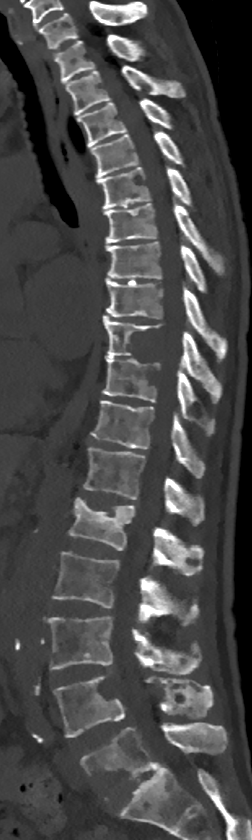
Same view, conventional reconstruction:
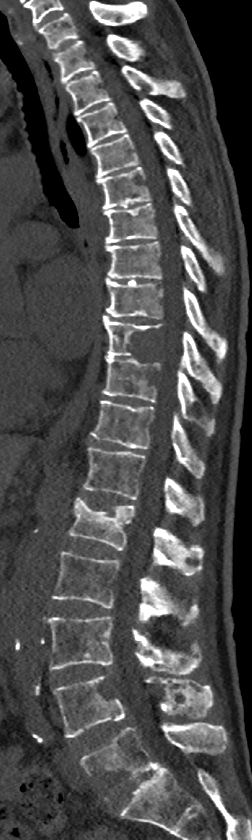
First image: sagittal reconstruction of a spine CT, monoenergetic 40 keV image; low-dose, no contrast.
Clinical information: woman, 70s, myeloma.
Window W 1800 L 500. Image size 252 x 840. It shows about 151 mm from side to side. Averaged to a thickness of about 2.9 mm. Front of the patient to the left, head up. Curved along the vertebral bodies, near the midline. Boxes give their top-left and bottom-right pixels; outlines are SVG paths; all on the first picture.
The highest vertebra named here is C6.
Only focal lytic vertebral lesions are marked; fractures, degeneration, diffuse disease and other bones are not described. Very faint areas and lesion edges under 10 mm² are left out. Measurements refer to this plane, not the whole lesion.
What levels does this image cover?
The image shows C6 to L5.
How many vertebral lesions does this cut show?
18 lytic lesions.
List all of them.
Lytic lesion, 0.5 x 0.3 cm, at x1=44 y1=4 x2=51 y2=9.
Lytic lesion, 0.5 x 0.4 cm, at x1=70 y1=58 x2=76 y2=64.
Lytic lesion, 0.5 x 0.4 cm, at x1=78 y1=99 x2=84 y2=107.
Lytic lesion, 0.7 x 0.5 cm, at x1=90 y1=126 x2=98 y2=137.
Lytic lesion, 0.5 x 0.3 cm, at x1=103 y1=164 x2=110 y2=169.
Lytic lesion, 0.7 x 0.4 cm, at x1=113 y1=184 x2=120 y2=194.
Lytic lesion, 0.8 x 0.6 cm, at x1=133 y1=175 x2=144 y2=185.
Lytic lesion, 1.0 x 0.3 cm, at x1=116 y1=295 x2=121 y2=310.
Lytic lesion, 3.0 x 1.3 cm, seen as 2 separate areas, of which the first was measured, outline M165 325H168L172 330L159 342L149 344L146 350L138 353H133L126 349L127 344L131 341V335L133 332L160 328Z and x1=115 y1=329 x2=123 y2=340.
Lytic lesion, 0.6 x 0.5 cm, at x1=113 y1=362 x2=121 y2=369.
Lytic lesion, 0.7 x 0.5 cm, at x1=126 y1=382 x2=133 y2=393.
Lytic lesion, 1.2 x 0.7 cm, at x1=146 y1=367 x2=157 y2=385.
Lytic lesion, 0.7 x 0.3 cm, at x1=93 y1=452 x2=98 y2=462.
Lytic lesion, 1.5 x 0.6 cm, at x1=106 y1=466 x2=120 y2=486.
Lytic lesion, 1.3 x 0.9 cm, at x1=59 y1=637 x2=78 y2=652.
Lytic lesion, 1.3 x 1.0 cm, at x1=96 y1=679 x2=113 y2=700.
Lytic lesion, 2.3 x 1.0 cm, at x1=91 y1=768 x2=129 y2=784.
Lytic lesion, 2.0 x 1.0 cm, outline M129 734L134 738L136 746L139 747L140 750L144 753L146 758L145 760H142L140 758L133 759L127 755L124 749L119 745L118 741L122 738L125 739Z.